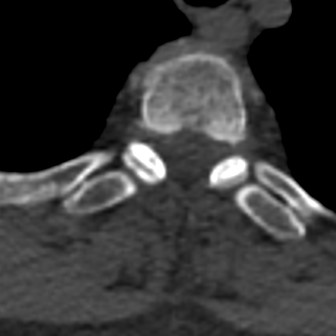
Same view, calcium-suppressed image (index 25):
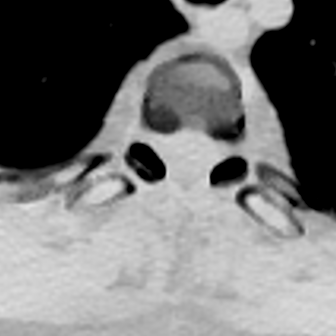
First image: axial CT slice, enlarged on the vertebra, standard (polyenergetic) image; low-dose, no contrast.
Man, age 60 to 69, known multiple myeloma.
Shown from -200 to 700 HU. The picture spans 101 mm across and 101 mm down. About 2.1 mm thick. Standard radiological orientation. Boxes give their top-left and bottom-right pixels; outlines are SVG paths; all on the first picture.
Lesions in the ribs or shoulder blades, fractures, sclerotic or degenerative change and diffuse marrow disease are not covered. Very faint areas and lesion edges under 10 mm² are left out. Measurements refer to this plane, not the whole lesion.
Region: thoracic spine.
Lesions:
No lytic lesion is recorded on this cut.